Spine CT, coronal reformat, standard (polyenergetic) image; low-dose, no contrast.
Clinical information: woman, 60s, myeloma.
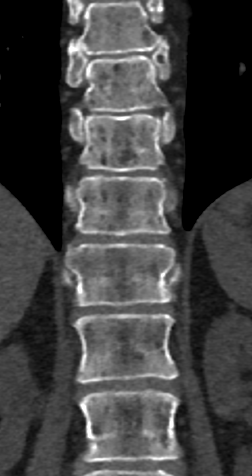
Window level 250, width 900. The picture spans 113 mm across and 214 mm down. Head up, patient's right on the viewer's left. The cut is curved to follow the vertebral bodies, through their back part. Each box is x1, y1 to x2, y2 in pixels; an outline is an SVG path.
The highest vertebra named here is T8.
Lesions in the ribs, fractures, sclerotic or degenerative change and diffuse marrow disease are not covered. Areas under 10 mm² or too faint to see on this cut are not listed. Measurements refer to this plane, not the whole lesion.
Vertebrae in view: T8 to L3.
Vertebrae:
T8: x1=78 y1=0 x2=158 y2=53; T9: x1=82 y1=57 x2=166 y2=110; T10: x1=80 y1=115 x2=164 y2=170; T11: x1=76 y1=177 x2=168 y2=234; T12: x1=65 y1=244 x2=175 y2=305; L1: x1=74 y1=313 x2=177 y2=382; L2: x1=80 y1=392 x2=180 y2=460; L3: x1=86 y1=471 x2=171 y2=475
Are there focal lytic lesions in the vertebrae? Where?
[{"label": "focal osteolytic lesion", "size": "0.5 x 0.3 cm", "location": "x1=142 y1=30 x2=148 y2=39"},
{"label": "focal osteolytic lesion", "size": "0.4 x 0.4 cm", "location": "x1=99 y1=73 x2=107 y2=81"},
{"label": "focal osteolytic lesion", "size": "0.5 x 0.2 cm", "location": "x1=101 y1=154 x2=106 y2=164"},
{"label": "focal osteolytic lesion", "size": "0.8 x 0.5 cm", "location": "x1=120 y1=150 x2=135 y2=163"}]